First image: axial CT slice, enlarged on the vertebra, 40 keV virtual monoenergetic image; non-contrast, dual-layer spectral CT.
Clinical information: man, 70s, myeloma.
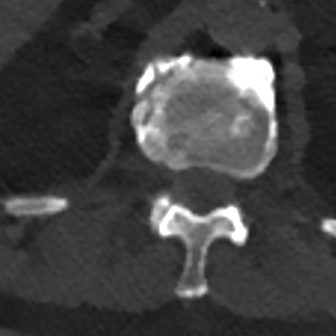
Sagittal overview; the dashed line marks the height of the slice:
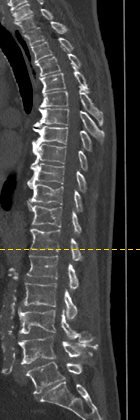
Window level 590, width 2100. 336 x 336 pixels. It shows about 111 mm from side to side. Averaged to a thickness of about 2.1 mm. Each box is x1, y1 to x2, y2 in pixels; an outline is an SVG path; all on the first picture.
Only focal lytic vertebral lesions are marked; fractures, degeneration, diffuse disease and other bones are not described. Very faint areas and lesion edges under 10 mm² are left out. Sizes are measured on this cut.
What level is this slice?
Levels in the slice: T12 and L1.
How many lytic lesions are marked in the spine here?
No lytic lesion was outlined on this cut.